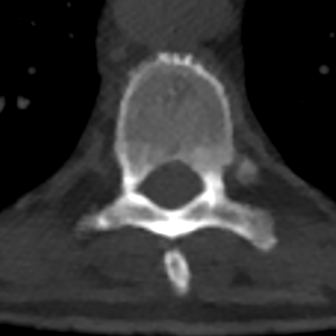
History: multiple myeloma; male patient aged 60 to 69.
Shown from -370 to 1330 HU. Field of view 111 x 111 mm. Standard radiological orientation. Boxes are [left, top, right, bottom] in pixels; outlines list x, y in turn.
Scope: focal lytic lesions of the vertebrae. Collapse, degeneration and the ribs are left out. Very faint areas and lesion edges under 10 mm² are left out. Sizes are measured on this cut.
Transverse CT image centered on the spine, virtual monoenergetic reconstruction at 40 keV; low-dose technique without contrast.
The slice lies in the thoracic spine.
Vertebra: [88, 53, 273, 247].
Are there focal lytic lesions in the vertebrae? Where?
No lytic lesion is recorded on this cut.